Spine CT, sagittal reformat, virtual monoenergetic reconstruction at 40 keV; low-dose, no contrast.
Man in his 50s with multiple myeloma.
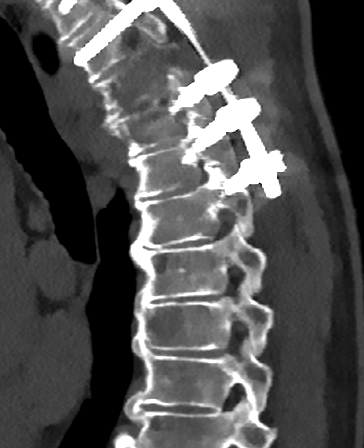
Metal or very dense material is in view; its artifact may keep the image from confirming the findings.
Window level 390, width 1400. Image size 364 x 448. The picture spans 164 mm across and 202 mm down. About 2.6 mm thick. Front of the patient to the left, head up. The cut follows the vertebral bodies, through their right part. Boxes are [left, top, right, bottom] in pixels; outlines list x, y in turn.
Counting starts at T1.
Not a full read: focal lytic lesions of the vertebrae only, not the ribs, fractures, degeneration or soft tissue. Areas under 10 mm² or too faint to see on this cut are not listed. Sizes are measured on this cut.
Levels shown: T1 to T10.
Recorded lesions:
Focal osteolytic lesion, 10 by 5 mm, at [155, 254, 167, 273]. 18 by 13 mm focal osteolytic lesion, at [147, 307, 183, 339]. Focal osteolytic lesion, 6 by 5 mm, at [151, 418, 161, 430].
Summary: three focal osteolytic lesions. The largest measures 18 by 13 mm.